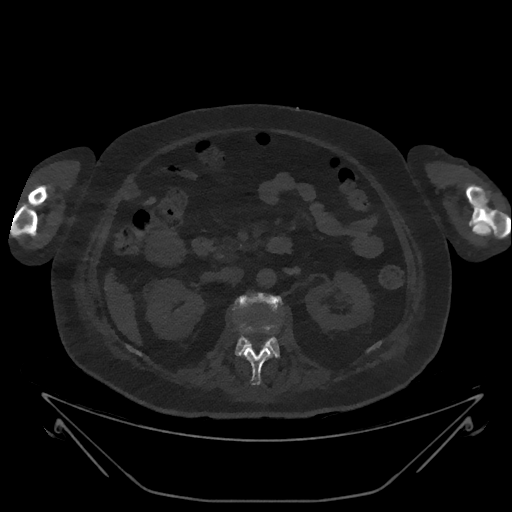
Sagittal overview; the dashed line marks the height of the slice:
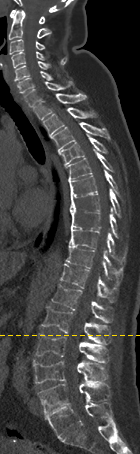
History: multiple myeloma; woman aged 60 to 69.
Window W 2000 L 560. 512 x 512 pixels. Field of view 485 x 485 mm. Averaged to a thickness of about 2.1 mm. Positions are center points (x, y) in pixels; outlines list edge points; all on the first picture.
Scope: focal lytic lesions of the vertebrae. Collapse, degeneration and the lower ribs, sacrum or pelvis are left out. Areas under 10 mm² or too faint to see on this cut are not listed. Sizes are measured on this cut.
First image: CT, axial slice, full field of view, virtual monoenergetic reconstruction at 40 keV; low-dose, no contrast.
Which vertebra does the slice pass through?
Levels in the slice: L1 and L2.
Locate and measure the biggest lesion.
No lytic lesion is recorded on this cut.